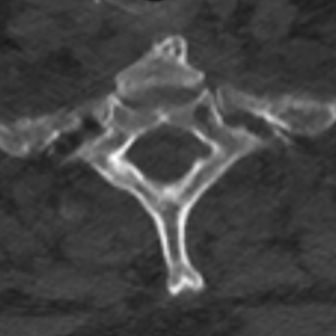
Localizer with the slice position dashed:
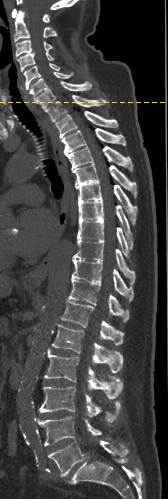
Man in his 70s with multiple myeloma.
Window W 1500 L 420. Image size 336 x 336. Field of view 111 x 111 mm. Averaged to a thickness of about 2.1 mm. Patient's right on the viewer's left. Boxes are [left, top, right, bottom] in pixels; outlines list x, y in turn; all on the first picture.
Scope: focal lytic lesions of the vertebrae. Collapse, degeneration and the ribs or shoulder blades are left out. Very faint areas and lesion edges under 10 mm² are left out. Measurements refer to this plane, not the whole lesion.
Top picture: spine CT, axial close-up, standard (polyenergetic) image; unenhanced low-dose dual-energy scan.
The slice cuts parts of C7 and T1.
The vertebra's cross-section is at [69, 90, 286, 294].
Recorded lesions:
- Focal lytic lesion, 6 by 5 mm, at [193, 107, 207, 123].